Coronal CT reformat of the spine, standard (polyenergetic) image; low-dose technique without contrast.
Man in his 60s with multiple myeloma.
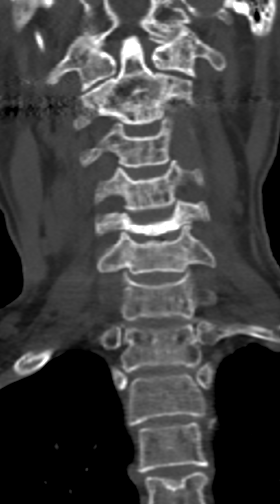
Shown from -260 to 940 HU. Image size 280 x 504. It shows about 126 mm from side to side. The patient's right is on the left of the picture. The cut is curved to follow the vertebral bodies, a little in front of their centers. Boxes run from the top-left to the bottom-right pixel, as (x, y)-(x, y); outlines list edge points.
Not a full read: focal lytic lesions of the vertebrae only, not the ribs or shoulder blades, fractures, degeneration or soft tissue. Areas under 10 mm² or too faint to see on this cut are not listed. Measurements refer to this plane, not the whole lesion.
Vertebrae in view: C1 to T4.
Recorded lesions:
10 by 5 mm osteolytic lesion, at (117, 81)-(135, 96).
6 by 3 mm osteolytic lesion, at (156, 136)-(163, 147).
7 by 3 mm osteolytic lesion, at (154, 193)-(168, 200).
5 by 4 mm osteolytic lesion, at (134, 333)-(142, 343).
6 by 4 mm osteolytic lesion, at (188, 347)-(197, 359).
7 by 2 mm osteolytic lesion, at (192, 444)-(196, 458).